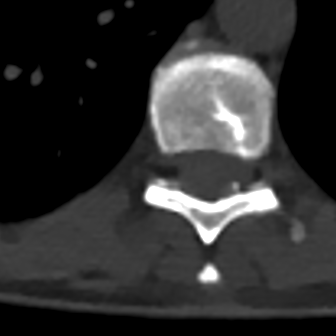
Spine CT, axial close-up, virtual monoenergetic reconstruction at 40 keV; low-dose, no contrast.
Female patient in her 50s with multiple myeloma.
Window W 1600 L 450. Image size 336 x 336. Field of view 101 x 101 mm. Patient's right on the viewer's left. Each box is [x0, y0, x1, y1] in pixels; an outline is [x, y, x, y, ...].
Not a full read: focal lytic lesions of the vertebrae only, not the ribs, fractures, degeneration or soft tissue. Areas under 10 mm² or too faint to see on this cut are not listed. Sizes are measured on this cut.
Region: thoracic spine.
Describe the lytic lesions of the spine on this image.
No lytic lesion was outlined on this cut.